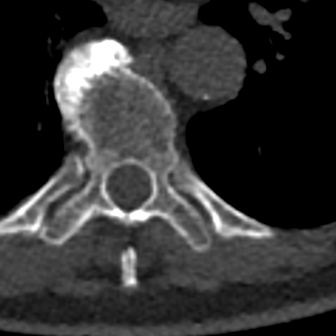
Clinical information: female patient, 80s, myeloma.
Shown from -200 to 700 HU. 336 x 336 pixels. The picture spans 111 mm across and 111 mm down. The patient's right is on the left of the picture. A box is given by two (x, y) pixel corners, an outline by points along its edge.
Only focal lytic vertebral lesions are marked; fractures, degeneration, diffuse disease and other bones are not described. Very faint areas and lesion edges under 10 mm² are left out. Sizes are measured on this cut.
Axial CT of the spine, zoomed in, standard (polyenergetic) image; non-contrast, dual-layer spectral CT.
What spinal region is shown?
The slice lies in the thoracic spine.
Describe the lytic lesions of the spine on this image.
No lytic lesion is recorded on this cut.